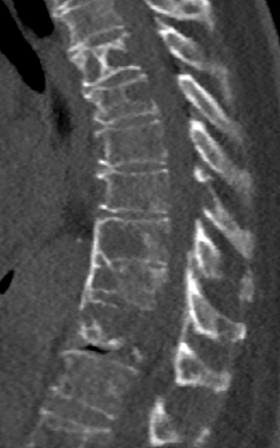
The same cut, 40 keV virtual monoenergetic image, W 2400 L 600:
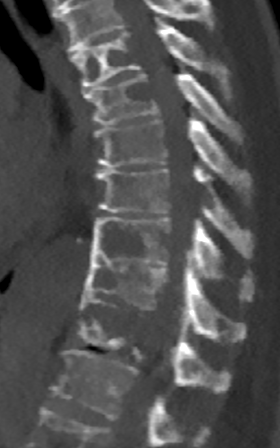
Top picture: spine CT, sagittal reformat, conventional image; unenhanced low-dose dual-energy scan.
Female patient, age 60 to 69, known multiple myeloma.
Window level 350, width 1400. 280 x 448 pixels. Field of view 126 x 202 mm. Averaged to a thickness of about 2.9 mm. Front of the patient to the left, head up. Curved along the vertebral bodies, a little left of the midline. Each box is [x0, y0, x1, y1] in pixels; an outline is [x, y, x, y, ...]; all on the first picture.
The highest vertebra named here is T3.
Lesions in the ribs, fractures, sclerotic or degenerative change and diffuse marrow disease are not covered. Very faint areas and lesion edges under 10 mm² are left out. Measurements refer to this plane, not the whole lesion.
Vertebrae in view: T3 to L1.
Lesions:
Focal osteolytic lesion, 1.0 x 0.6 cm, at [72, 10, 91, 24]. 1.6 x 1.1 cm focal osteolytic lesion, seen as 2 separate areas, of which the first was measured, [107, 38, 136, 65] and [87, 57, 99, 80]. 1.4 x 0.9 cm focal osteolytic lesion, at [125, 82, 154, 102]. 0.9 x 0.4 cm focal osteolytic lesion, at [111, 133, 119, 152]. 2.3 x 1.6 cm focal osteolytic lesion, seen as 2 separate areas, of which the first was measured, [101, 222, 144, 257] and [159, 231, 165, 244]. 1.1 x 0.9 cm focal osteolytic lesion, at [94, 269, 117, 289]. Focal osteolytic lesion, 0.4 x 0.3 cm, at [219, 323, 227, 329]. Focal osteolytic lesion, 2.9 x 1.5 cm, outline [90, 304, 99, 304, 134, 313, 139, 319, 136, 324, 136, 336, 139, 343, 130, 345, 123, 336, 108, 339, 105, 336, 103, 326, 97, 319, 92, 318, 91, 322, 88, 323, 83, 318, 83, 312]. Focal osteolytic lesion, partly visible, outline [43, 424, 55, 432, 63, 431, 67, 434, 74, 434, 81, 441, 97, 443, 101, 447, 48, 447, 46, 444, 46, 436, 40, 431].
In all, nine focal osteolytic lesions on this image.